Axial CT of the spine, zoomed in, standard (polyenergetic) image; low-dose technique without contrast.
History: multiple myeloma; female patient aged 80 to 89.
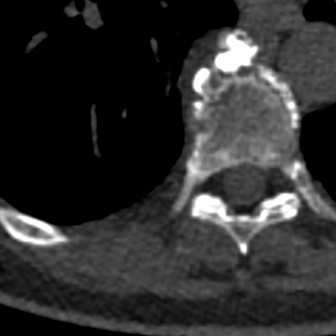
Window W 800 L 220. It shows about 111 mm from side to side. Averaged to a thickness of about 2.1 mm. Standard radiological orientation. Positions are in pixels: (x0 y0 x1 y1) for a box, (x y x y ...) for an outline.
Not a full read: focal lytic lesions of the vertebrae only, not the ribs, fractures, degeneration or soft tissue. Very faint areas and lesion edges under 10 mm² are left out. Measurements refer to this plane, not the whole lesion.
Thoracic spine.
The vertebra's cross-section is at (191 35 299 252).
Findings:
No focal lytic lesion is marked on this image.